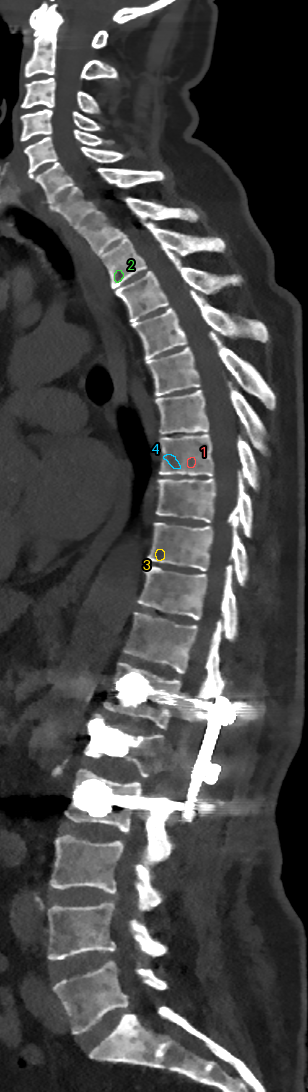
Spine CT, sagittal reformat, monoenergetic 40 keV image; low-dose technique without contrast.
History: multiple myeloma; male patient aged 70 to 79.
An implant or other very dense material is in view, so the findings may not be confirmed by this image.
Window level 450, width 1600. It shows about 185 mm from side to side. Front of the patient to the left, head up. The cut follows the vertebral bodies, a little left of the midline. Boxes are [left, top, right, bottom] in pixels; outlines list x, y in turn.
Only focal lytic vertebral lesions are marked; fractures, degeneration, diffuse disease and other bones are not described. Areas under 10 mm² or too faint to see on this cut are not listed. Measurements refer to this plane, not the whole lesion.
The image shows C1 to L5.
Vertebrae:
C1: [30, 3, 107, 47]; C2: [25, 5, 117, 79]; C3: [21, 78, 98, 112]; C4: [21, 110, 99, 140]; C5: [24, 130, 101, 177]; C6: [35, 147, 124, 204]; C7: [52, 169, 163, 228]; T1: [79, 198, 196, 253]; T2: [102, 222, 224, 288]; T3: [115, 267, 241, 321]; T4: [133, 292, 267, 358]; T5: [148, 332, 275, 409]; T6: [156, 383, 265, 448]; T7: [159, 435, 257, 487]; T8: [156, 480, 251, 535]; T9: [148, 514, 247, 585]; T10: [138, 566, 238, 640]; T11: [124, 613, 223, 696]; T12: [105, 663, 209, 728]; L1: [85, 718, 163, 777]; L2: [65, 770, 171, 860]; L3: [50, 837, 160, 909]; L4: [47, 903, 164, 959]; L5: [53, 962, 166, 1033]
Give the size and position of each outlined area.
1. Osteolytic lesion, 0.6 x 0.4 cm, at [188, 458, 194, 466].
2. Osteolytic lesion, 0.7 x 0.5 cm, at [115, 271, 122, 281].
3. Osteolytic lesion, 0.6 x 0.5 cm, at [156, 550, 163, 559].
4. Osteolytic lesion, 1.1 x 0.5 cm, at [164, 455, 179, 467].